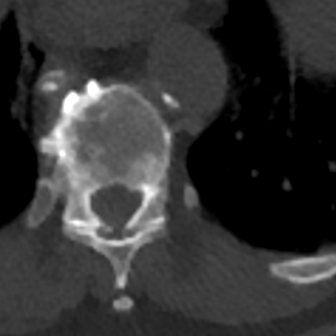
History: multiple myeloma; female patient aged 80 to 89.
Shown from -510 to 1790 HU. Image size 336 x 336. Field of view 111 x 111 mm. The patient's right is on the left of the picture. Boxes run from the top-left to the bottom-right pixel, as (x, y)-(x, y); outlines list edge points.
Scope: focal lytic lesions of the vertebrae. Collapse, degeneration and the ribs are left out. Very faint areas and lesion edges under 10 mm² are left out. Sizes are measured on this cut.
Axial CT of the spine, zoomed in, monoenergetic 40 keV image; low-dose technique without contrast.
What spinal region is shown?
Thoracic spine.
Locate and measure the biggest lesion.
No lytic lesion is recorded on this cut.